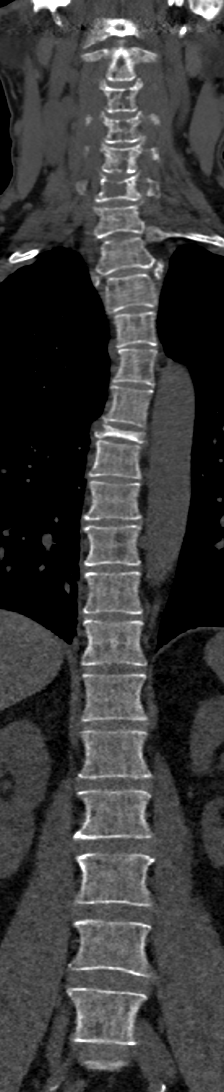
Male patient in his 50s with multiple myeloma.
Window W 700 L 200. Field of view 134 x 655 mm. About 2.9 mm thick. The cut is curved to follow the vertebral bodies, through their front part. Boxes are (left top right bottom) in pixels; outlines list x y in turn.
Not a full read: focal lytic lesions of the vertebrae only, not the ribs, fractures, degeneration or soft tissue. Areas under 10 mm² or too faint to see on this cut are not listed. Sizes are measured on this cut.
Coronal CT reformat of the spine, conventional reconstruction; low-dose technique without contrast.
Levels shown: C1 to L5.
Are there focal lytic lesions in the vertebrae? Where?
| Label | Size on this cut | Position |
|---|---|---|
| focal osteolytic lesion | 5 by 3 mm | (112 71 116 78) |
| focal osteolytic lesion | 6 by 4 mm | (117 57 124 67) |
| focal osteolytic lesion | 14 by 10 mm | in 2 parts (size of the first), (112 89 130 108) and (110 92 117 97) |
| focal osteolytic lesion | 12 by 4 mm | in 2 parts (size of the first), (112 133 131 139) and (119 120 130 130) |
| focal osteolytic lesion | 13 by 7 mm | (116 151 127 170) |
| focal osteolytic lesion | 15 by 10 mm | outline (113 180 117 181 118 183 126 184 126 192 124 194 116 196 104 195 105 183) |
| focal osteolytic lesion | 6 by 3 mm | (120 217 125 226) |
| focal osteolytic lesion | 4 by 3 mm | (109 285 114 291) |
| focal osteolytic lesion | 5 by 4 mm | (110 298 116 305) |
| focal osteolytic lesion | 6 by 5 mm | (131 317 140 325) |
| focal osteolytic lesion | 10 by 6 mm | (140 363 149 378) |
| focal osteolytic lesion | 5 by 4 mm | (110 447 117 453) |
| focal osteolytic lesion | 8 by 6 mm | (114 533 125 543) |
| focal osteolytic lesion | 8 by 7 mm | (114 546 126 557) |
| focal osteolytic lesion | 7 by 3 mm | (119 588 123 598) |
| focal osteolytic lesion | 12 by 8 mm | in 2 parts (size of the first), (94 638 109 652) and (117 633 126 649) |
| focal osteolytic lesion | 6 by 5 mm | (91 765 98 774) |
| focal osteolytic lesion | 9 by 6 mm | (91 1022 101 1036) |